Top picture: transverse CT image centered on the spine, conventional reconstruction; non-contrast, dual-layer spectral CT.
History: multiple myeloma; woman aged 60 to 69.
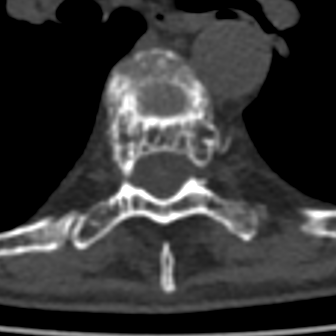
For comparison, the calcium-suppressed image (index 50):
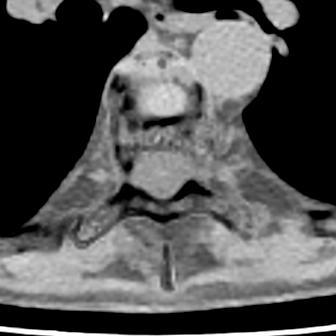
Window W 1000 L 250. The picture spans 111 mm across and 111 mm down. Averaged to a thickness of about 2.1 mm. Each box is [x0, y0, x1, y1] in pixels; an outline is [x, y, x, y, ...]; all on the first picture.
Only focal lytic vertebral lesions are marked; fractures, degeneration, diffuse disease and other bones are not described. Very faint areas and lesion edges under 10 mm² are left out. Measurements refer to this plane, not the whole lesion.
Thoracic spine.
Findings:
5 by 3 mm focal osteolytic lesion, at [148, 128, 156, 141]. 11 by 5 mm focal osteolytic lesion, outline [202, 126, 211, 131, 212, 135, 201, 138, 206, 156, 199, 159, 196, 156, 199, 148, 196, 144, 196, 129].
Summary: two focal osteolytic lesions. Largest: 11 by 5 mm.